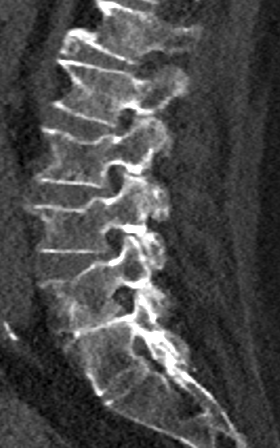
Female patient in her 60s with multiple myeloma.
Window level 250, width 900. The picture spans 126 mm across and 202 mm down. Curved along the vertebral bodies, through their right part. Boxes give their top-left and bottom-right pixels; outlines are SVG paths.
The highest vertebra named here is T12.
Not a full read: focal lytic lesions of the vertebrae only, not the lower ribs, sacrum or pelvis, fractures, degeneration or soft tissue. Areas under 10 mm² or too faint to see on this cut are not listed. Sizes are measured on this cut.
Sagittal CT reformat of the spine, standard (polyenergetic) image; low-dose technique without contrast.
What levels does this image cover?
Levels shown: T12 to L5.
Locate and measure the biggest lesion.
Lytic lesion, 20 by 16 mm, outline M89 273H93L96 276V285L105 293L104 303L99 312H93L85 303L72 300L63 290L64 288L73 290Z.
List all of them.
Lytic lesion, 5 by 3 mm, at x1=175 y1=40 x2=184 y2=46.
Lytic lesion, 20 by 16 mm, outline M89 273H93L96 276V285L105 293L104 303L99 312H93L85 303L72 300L63 290L64 288L73 290Z.